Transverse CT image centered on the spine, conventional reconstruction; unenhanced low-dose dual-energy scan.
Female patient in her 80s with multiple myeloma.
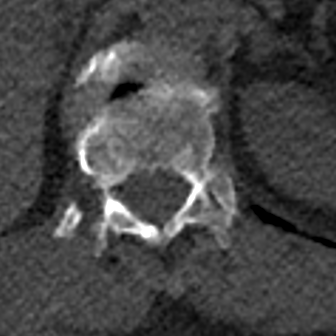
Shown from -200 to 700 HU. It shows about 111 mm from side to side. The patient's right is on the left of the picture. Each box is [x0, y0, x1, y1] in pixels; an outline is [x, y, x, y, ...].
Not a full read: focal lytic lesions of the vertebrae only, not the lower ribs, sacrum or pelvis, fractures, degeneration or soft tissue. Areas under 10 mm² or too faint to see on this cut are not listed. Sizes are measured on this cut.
Region: thoracic and lumbar spine.
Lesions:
No focal lytic lesion is marked on this image.